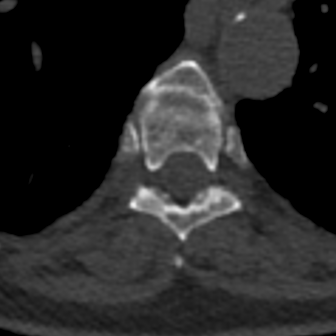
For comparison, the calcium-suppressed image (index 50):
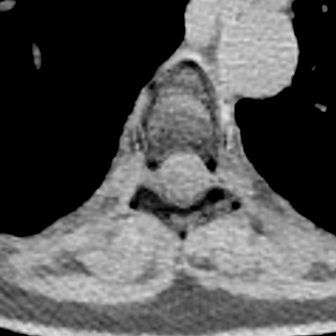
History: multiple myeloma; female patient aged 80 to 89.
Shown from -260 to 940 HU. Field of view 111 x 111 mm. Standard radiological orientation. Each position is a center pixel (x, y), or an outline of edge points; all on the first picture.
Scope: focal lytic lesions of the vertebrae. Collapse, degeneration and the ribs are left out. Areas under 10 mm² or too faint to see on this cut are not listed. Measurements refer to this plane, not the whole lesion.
First image: spine CT, axial close-up, conventional image; low-dose, no contrast.
The slice lies in the thoracic spine.
The slice cuts parts of T5 and T6.
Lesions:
No focal lytic lesion is marked on this image.